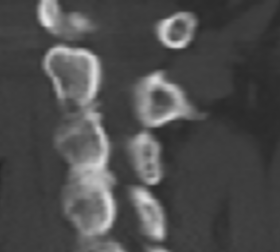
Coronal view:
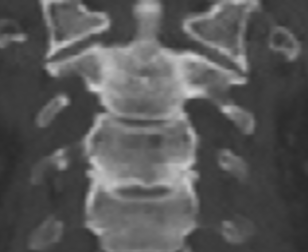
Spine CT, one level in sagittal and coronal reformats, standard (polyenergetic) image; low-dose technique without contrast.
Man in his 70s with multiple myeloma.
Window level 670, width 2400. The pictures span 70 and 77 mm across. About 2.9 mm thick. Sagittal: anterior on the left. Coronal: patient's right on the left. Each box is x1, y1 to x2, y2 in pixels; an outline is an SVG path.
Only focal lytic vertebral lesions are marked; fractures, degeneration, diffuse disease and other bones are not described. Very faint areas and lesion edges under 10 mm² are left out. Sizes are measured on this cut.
The pictures show the cervical spine.
The pictures are centered on C2. Also in view: C1, C3 and C4.
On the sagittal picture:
No lytic lesion is recorded on this cut.
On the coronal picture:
No focal lytic lesion is marked on this image.